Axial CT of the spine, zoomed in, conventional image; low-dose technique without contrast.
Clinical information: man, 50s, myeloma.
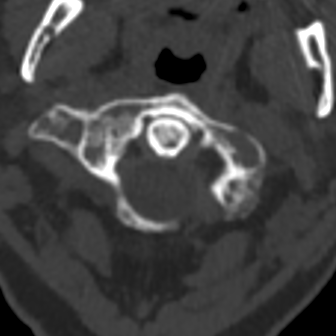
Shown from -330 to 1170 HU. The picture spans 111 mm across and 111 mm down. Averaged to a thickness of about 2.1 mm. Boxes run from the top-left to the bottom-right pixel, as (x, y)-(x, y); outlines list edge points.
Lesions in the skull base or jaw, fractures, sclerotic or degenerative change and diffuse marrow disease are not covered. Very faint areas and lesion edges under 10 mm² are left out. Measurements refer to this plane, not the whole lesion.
The slice cuts parts of C1 and C2.
Vertebra: (28, 94)-(264, 232).
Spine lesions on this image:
No focal lytic lesion is marked on this image.